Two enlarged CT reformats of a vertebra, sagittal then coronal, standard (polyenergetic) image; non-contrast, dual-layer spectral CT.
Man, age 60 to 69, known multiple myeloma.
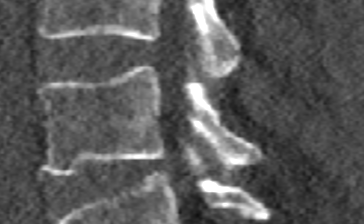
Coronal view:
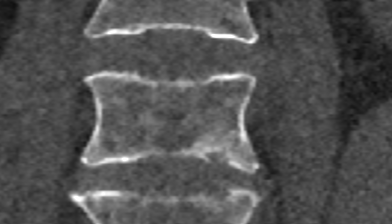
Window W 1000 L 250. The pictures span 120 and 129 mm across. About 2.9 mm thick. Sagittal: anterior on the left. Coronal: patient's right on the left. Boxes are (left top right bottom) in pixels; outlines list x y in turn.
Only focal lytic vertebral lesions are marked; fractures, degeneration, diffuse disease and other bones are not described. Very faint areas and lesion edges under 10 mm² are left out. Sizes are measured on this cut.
The pictures show the lumbar spine.
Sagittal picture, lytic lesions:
6 x 4 mm focal osteolytic lesion, at (85 8 98 22).
11 x 8 mm focal osteolytic lesion, at (92 88 122 111); attenuation near 60 HU.
8 x 3 mm focal osteolytic lesion, at (119 197 141 207).
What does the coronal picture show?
- 10 x 8 mm focal osteolytic lesion, at (125 87 150 110); attenuation near 70 HU.
- 16 x 9 mm focal osteolytic lesion, at (153 125 199 151); attenuation near 50 HU.
- 18 x 8 mm focal osteolytic lesion, at (197 78 246 106); attenuation near 70 HU.
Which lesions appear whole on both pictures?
Sagittal (92 88 122 111) matches coronal (125 87 150 110); AP 10 mm, transverse 8 mm, craniocaudal 8 mm.